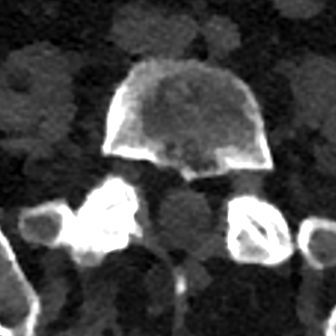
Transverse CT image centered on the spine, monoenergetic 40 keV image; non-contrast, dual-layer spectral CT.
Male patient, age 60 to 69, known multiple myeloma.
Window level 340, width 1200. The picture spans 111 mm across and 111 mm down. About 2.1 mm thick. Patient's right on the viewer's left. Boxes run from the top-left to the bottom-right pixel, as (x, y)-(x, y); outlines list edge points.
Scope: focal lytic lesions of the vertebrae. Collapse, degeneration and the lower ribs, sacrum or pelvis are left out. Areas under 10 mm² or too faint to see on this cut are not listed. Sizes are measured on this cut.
Region: lumbar spine.
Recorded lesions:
No lytic lesion is recorded on this cut.